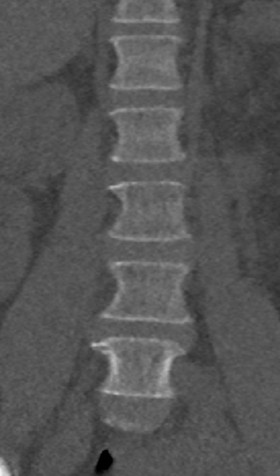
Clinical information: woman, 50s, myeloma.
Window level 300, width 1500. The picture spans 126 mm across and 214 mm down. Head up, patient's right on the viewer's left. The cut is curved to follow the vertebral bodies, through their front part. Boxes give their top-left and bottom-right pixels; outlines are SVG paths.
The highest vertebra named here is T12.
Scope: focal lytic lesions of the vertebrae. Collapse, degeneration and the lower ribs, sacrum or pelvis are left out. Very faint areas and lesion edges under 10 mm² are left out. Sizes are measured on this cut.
Spine CT, coronal reformat, standard (polyenergetic) image; unenhanced low-dose dual-energy scan.
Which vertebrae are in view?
Levels shown: T12 to L5.
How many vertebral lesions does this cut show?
No lytic lesion is recorded on this cut.